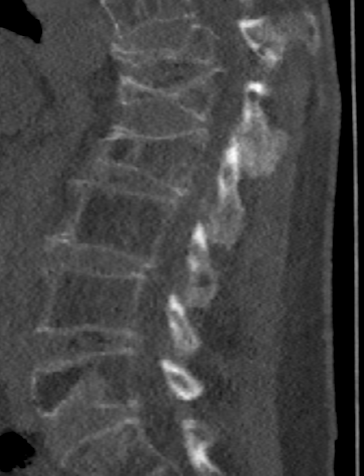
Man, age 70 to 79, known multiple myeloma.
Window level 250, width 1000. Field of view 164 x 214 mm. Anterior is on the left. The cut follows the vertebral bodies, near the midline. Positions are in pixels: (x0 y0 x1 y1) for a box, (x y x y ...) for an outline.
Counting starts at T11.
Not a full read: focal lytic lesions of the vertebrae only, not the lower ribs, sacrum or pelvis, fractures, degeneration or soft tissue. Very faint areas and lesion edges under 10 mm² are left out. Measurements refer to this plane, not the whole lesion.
Sagittal CT reformat of the spine, 120 keV virtual monoenergetic image; low-dose, no contrast.
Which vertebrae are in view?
The image shows T11 to L5.
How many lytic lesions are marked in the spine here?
Six focal osteolytic lesions.
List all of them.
- Focal osteolytic lesion, partly visible, seen as 2 separate areas, (146 0 156 10) and (126 4 133 13).
- Focal osteolytic lesion, 9 x 6 mm, at (190 91 206 103).
- Focal osteolytic lesion, 12 x 8 mm, seen as 2 separate areas, of which the first was measured, (109 139 132 159) and (142 145 153 161).
- Focal osteolytic lesion, 34 x 23 mm, outline (101 195 104 195 108 211 112 215 121 209 114 205 116 202 147 202 154 208 147 209 142 215 147 219 128 219 122 222 124 224 122 226 108 226 116 222 106 221 101 215 97 218 92 235 119 231 134 236 123 240 123 243 136 246 112 246 88 241 92 238 81 230 83 227 81 213 89 200).
- Focal osteolytic lesion, 30 x 14 mm, outline (87 363 91 363 93 366 85 370 82 377 71 386 62 398 53 403 49 409 43 409 38 395 40 376 53 372 62 372 74 366 81 367).
- Focal osteolytic lesion, 11 x 9 mm, at (105 369 125 391).